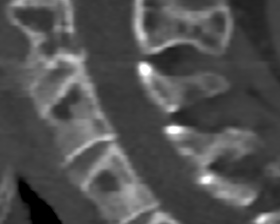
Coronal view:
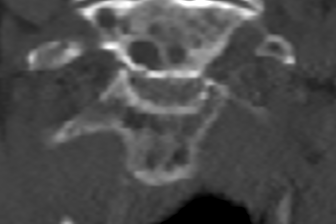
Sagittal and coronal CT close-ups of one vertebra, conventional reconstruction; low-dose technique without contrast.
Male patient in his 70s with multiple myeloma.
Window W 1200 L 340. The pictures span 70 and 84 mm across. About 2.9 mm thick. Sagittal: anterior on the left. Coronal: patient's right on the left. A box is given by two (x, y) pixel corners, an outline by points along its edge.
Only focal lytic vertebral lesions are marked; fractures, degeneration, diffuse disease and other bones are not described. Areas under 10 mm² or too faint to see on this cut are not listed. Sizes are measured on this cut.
The pictures show the cervical spine.
The pictures are centered on C3. Neighbors in view: C2, C4 and C5.
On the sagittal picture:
1.7 x 0.8 cm osteolytic lesion, outline (20, 9) (50, 10) (53, 15) (51, 30) (67, 33) (74, 48) (62, 48) (49, 56) (44, 54) (42, 44) (46, 38) (45, 31) (36, 25) (24, 24) (18, 16). 0.8 x 0.4 cm osteolytic lesion, outline (72, 90) (78, 95) (76, 102) (68, 107) (68, 119) (59, 120) (54, 115) (54, 108). 0.5 x 0.4 cm osteolytic lesion, at (97, 170)-(115, 190).
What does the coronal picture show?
Osteolytic lesion, 0.9 x 0.6 cm, in 3 parts (size of the first), (131, 39)-(161, 69), (100, 9)-(126, 30) and (166, 44)-(186, 62). 2.2 x 0.8 cm osteolytic lesion, outline (205, 104) (208, 108) (201, 114) (191, 134) (182, 134) (171, 127) (156, 132) (147, 127) (131, 129) (123, 125) (123, 116) (129, 107) (179, 125) (185, 117) (198, 112).
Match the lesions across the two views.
Sagittal (54, 90)-(78, 120) matches coronal (123, 104)-(208, 134); AP 6 mm, transverse 21 mm, craniocaudal 8 mm.